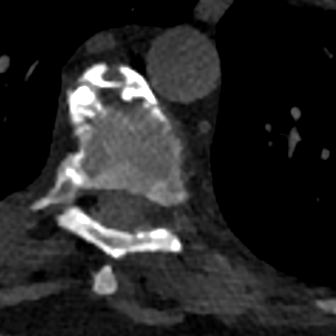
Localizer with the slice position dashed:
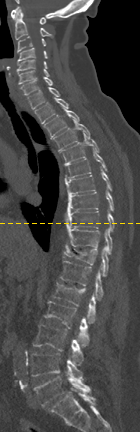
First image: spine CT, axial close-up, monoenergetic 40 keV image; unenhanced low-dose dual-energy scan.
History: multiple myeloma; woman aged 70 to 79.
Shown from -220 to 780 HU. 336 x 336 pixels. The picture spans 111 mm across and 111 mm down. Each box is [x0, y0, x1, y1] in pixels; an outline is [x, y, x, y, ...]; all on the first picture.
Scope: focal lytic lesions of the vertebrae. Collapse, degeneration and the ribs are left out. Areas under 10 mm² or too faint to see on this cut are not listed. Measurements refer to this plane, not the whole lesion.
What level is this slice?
The slice cuts parts of T8 and T9.
The vertebra's cross-section is at [58, 67, 182, 256].
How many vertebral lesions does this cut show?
One focal osteolytic lesion.
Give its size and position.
- Focal osteolytic lesion, 1.3 x 0.5 cm, at [101, 90, 138, 109].